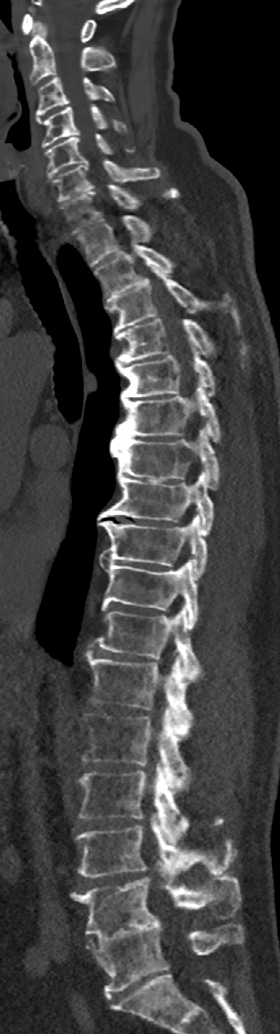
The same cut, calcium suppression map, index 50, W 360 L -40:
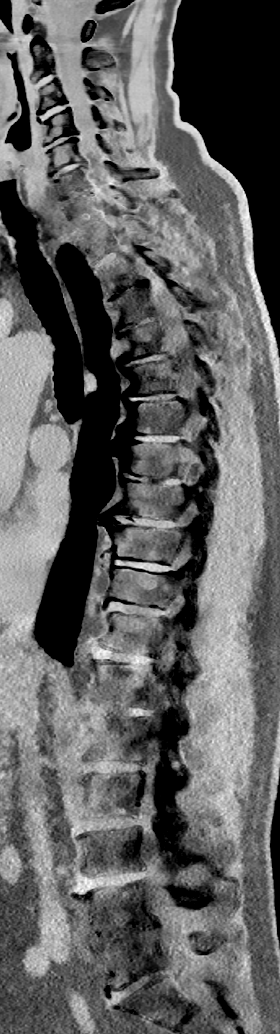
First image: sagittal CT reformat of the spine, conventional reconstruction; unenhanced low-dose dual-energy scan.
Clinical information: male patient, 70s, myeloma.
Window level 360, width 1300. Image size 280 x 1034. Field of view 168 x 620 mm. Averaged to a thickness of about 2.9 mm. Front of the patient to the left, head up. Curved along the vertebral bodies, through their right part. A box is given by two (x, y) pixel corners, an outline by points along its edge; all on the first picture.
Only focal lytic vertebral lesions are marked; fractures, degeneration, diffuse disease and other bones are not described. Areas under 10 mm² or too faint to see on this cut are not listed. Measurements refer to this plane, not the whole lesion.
Levels shown: C1 to L5.
Levels:
C1: (22, 10)-(96, 42); C2: (30, 24)-(115, 83); C3: (36, 77)-(114, 120); C4: (39, 104)-(125, 146); C5: (46, 134)-(132, 177); C6: (51, 159)-(159, 201); C7: (61, 185)-(177, 232); T1: (79, 215)-(151, 266); T2: (95, 240)-(172, 302); T3: (108, 268)-(234, 331); T4: (116, 319)-(244, 362); T5: (116, 347)-(214, 398); T6: (115, 383)-(219, 442); T7: (110, 429)-(219, 489); T8: (100, 473)-(213, 534); T9: (100, 516)-(206, 578); T10: (100, 557)-(198, 626); T11: (95, 606)-(200, 679); T12: (86, 653)-(192, 736); L1: (82, 708)-(188, 788); L2: (79, 763)-(222, 842); L3: (76, 815)-(232, 884); L4: (71, 875)-(240, 941); L5: (95, 924)-(244, 994)
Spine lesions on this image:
| Finding | Size | Location |
|---|---|---|
| lytic lesion | 0.7 x 0.3 cm | (35, 45)-(40, 55) |
| lytic lesion | 0.5 x 0.3 cm | (45, 86)-(52, 91) |
| lytic lesion | 1.3 x 0.5 cm | (53, 115)-(61, 135) |
| lytic lesion | 1.2 x 0.8 cm | (54, 146)-(68, 165) |
| lytic lesion | 1.0 x 0.6 cm | (62, 176)-(72, 190) |
| lytic lesion | 0.5 x 0.3 cm | (82, 214)-(89, 219) |
| lytic lesion | 0.9 x 0.8 cm | (117, 261)-(130, 273) |
| lytic lesion | 0.9 x 0.5 cm | (137, 330)-(150, 341) |
| lytic lesion | 0.5 x 0.3 cm | (160, 338)-(167, 343) |
| lytic lesion | 1.3 x 0.9 cm | (157, 364)-(175, 379) |
| lytic lesion | 1.2 x 0.6 cm | (160, 405)-(170, 423) |
| lytic lesion | 0.6 x 0.4 cm | (138, 464)-(145, 472) |
| lytic lesion | 0.9 x 0.6 cm | (162, 451)-(174, 463) |
| lytic lesion | 1.0 x 0.7 cm | (178, 448)-(190, 462) |
| lytic lesion | 1.5 x 1.2 cm | (116, 533)-(138, 554) |
| lytic lesion | 0.5 x 0.4 cm | (149, 551)-(155, 558) |
| lytic lesion | 1.2 x 0.7 cm | (138, 575)-(156, 589) |
| lytic lesion | 0.8 x 0.6 cm | (132, 619)-(144, 628) |
| lytic lesion | 1.0 x 0.8 cm | (90, 716)-(104, 732) |
| lytic lesion | 0.9 x 0.7 cm | (118, 911)-(130, 924) |
| lytic lesion | 1.0 x 0.7 cm | (111, 944)-(126, 955) |